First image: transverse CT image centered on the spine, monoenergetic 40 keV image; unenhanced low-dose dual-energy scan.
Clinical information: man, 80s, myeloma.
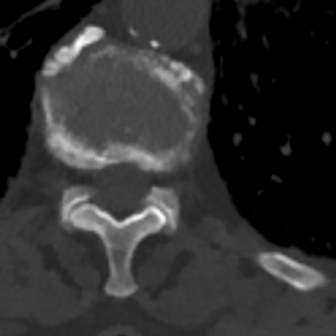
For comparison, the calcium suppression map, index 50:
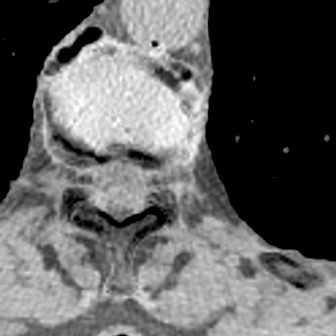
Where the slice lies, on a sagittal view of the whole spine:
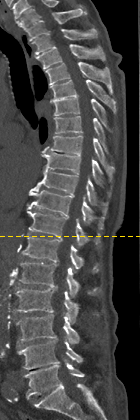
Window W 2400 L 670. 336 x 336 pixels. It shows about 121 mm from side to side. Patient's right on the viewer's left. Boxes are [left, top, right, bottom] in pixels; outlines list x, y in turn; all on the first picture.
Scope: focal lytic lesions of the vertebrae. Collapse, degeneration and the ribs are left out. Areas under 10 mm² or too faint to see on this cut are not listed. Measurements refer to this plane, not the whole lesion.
Levels in the slice: T11 and T12.
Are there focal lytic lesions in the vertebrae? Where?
No lytic lesion was outlined on this cut.